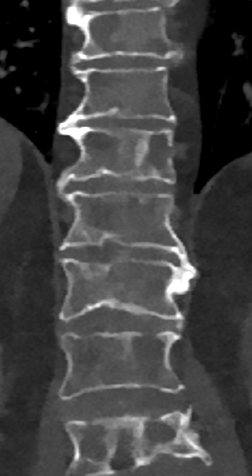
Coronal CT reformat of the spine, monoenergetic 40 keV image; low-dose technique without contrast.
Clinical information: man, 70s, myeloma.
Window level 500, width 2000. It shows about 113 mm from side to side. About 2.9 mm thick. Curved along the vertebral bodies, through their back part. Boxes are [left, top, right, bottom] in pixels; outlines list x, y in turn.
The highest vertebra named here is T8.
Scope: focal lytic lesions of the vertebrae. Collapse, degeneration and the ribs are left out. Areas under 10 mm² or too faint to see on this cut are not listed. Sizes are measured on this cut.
Vertebrae in view: T8 to L2.
Vertebrae:
T8: [68, 7, 174, 60]
T9: [61, 67, 175, 126]
T10: [57, 126, 175, 185]
T11: [61, 193, 190, 267]
T12: [59, 257, 195, 320]
L1: [59, 332, 183, 398]
L2: [66, 409, 210, 475]
Recorded lesions:
- 18 x 13 mm focal lytic lesion, at [89, 14, 119, 50].
- 10 x 6 mm focal lytic lesion, at [146, 40, 167, 55].
- 11 x 10 mm focal lytic lesion, at [88, 72, 110, 95].
- 13 x 8 mm focal lytic lesion, at [84, 133, 112, 149].
- 16 x 10 mm focal lytic lesion, at [144, 134, 169, 169].
- 9 x 5 mm focal lytic lesion, at [146, 280, 164, 290].
- 12 x 8 mm focal lytic lesion, at [72, 348, 98, 366].
- 21 x 12 mm focal lytic lesion, at [133, 336, 162, 379].
- 16 x 12 mm focal lytic lesion, in 2 parts (size of the first), [79, 425, 106, 460] and [76, 462, 94, 475].
- 14 x 10 mm focal lytic lesion, in 2 parts (size of the first), [146, 421, 175, 444] and [110, 441, 133, 471].